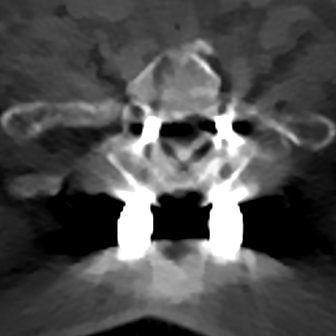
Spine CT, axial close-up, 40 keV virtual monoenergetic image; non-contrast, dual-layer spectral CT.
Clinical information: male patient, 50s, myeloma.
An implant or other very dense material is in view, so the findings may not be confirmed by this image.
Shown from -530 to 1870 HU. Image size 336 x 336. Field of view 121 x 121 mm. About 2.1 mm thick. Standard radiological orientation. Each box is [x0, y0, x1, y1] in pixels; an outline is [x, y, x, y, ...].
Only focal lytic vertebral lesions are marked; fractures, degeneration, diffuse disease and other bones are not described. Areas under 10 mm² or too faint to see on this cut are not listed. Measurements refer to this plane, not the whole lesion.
Cervical and thoracic spine.
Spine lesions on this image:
1.0 x 0.4 cm osteolytic lesion, at [153, 57, 171, 83].
In all, one osteolytic lesion on this image.